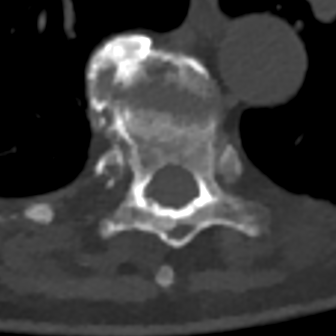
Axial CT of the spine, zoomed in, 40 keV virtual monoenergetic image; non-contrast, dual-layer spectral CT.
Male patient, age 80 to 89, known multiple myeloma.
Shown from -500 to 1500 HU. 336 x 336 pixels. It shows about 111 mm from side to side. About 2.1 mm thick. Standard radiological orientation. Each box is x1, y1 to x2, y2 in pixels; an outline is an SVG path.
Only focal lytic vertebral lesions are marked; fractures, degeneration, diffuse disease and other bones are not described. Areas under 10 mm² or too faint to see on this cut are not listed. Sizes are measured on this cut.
Region: thoracic spine.
The slice cuts parts of T7 and T8.
Lesions:
Focal osteolytic lesion, 10 by 4 mm, at x1=146 y1=62 x2=174 y2=73.
Total: one focal osteolytic lesion.